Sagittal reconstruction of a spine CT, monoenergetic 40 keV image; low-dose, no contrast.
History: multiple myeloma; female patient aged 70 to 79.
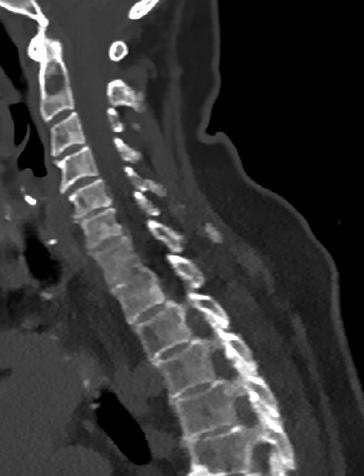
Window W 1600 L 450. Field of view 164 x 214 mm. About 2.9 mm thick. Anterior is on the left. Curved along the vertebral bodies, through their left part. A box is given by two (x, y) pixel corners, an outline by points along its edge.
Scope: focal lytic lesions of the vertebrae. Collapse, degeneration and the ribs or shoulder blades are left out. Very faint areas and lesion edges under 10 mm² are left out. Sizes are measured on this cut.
Vertebrae in view: C1 to T6.
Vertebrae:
C1: (29, 31)-(127, 60)
C2: (38, 40)-(144, 120)
C3: (51, 107)-(138, 156)
C4: (57, 138)-(140, 191)
C5: (70, 167)-(162, 218)
C6: (81, 193)-(159, 248)
C7: (93, 220)-(218, 283)
T1: (111, 256)-(203, 323)
T2: (137, 293)-(228, 359)
T3: (154, 322)-(256, 398)
T4: (173, 361)-(279, 438)
T5: (186, 403)-(295, 475)
T6: (247, 458)-(284, 475)
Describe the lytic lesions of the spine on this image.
12 mm lytic lesion, at (46, 71)-(63, 94). Lytic lesion, 11 mm, at (144, 327)-(159, 350). 11 mm lytic lesion, at (195, 447)-(215, 466).
In all, three lytic lesions on this image.